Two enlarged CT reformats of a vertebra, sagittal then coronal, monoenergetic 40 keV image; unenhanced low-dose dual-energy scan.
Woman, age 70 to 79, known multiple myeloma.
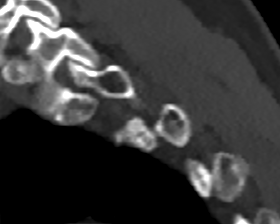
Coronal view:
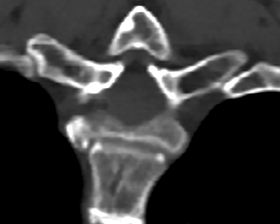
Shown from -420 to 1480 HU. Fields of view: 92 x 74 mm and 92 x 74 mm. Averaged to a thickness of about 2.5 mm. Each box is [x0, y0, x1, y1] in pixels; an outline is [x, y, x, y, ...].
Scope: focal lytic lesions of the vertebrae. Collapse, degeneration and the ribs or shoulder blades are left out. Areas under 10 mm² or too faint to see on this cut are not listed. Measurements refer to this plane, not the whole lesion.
Region: cervical and thoracic spine.
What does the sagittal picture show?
8 x 6 mm osteolytic lesion, at [102, 73, 123, 92].
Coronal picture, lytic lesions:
Osteolytic lesion, 10 x 6 mm, at [182, 70, 209, 92]. 10 x 4 mm osteolytic lesion, at [109, 165, 123, 193]. Osteolytic lesion, 4 x 3 mm, at [117, 199, 128, 208].
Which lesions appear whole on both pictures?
The lesion at [102, 73, 123, 92] (sagittal) is the one at [182, 70, 209, 92] (coronal).